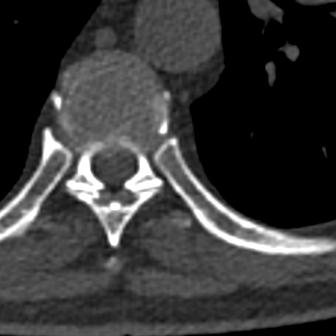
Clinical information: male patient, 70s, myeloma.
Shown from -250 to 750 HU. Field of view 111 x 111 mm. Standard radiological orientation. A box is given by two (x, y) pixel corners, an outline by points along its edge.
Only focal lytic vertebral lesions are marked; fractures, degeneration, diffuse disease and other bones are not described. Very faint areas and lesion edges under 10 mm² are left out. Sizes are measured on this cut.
Axial CT of the spine, zoomed in, conventional image; non-contrast, dual-layer spectral CT.
Thoracic spine.
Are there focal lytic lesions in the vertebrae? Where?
No lytic lesion is recorded on this cut.